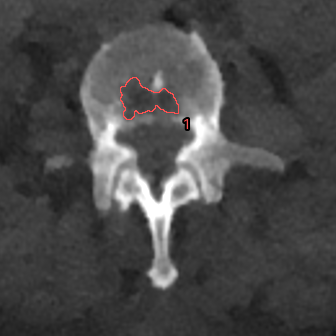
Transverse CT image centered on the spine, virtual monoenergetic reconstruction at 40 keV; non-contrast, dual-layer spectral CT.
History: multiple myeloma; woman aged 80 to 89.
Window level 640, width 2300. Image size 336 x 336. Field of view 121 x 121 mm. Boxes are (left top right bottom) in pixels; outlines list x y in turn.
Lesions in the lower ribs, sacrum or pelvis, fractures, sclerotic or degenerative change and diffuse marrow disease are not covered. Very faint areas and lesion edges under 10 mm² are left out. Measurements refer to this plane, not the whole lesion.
The slice lies in the lumbar spine.
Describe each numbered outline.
1. 22 by 14 mm focal osteolytic lesion, outline (133 78 148 91 159 93 164 89 171 94 177 105 177 112 167 111 155 104 151 110 139 112 135 109 133 115 127 118 124 115 126 107 121 99 123 95 121 88 125 87).